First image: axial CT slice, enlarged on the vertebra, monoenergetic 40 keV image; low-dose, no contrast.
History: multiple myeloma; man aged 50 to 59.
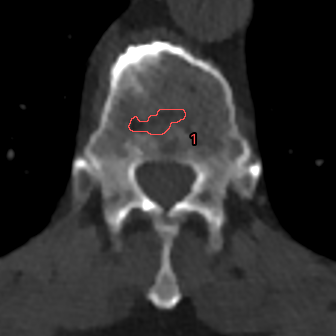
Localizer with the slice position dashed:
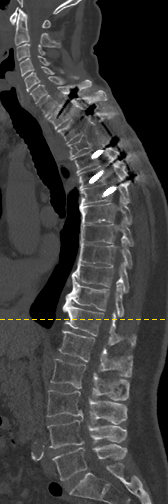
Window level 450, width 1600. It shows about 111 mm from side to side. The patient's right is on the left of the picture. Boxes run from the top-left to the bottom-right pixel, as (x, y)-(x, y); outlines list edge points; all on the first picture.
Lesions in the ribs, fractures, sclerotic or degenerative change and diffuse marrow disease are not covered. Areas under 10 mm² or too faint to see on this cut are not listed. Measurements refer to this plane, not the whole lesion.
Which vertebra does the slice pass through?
The slice cuts parts of T11 and T12.
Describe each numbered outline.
1. 19 by 8 mm osteolytic lesion, at (129, 110)-(184, 133).